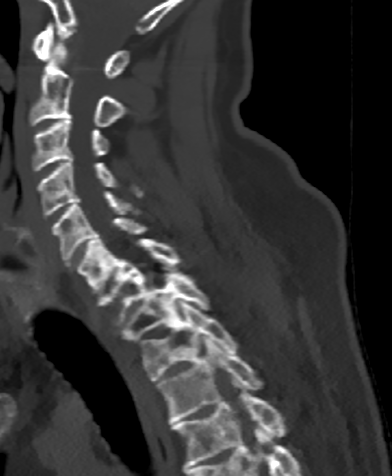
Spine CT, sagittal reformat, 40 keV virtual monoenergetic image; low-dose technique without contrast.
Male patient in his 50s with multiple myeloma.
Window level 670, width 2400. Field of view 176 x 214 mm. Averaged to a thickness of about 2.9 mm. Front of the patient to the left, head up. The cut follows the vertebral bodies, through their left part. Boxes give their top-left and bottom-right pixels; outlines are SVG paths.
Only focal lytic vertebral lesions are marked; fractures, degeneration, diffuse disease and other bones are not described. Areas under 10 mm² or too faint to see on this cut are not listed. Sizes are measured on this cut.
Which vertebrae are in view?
Vertebrae in view: C1 to T5.
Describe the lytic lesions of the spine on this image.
12 mm focal osteolytic lesion, at x1=47 y1=79 x2=68 y2=97.
4 mm focal osteolytic lesion, at x1=41 y1=142 x2=49 y2=149.
6 mm focal osteolytic lesion, at x1=62 y1=219 x2=70 y2=231.
10 mm focal osteolytic lesion, in 5 parts (size of the first), x1=171 y1=331 x2=188 y2=347, x1=134 y1=316 x2=155 y2=330, x1=152 y1=326 x2=170 y2=337, x1=106 y1=278 x2=113 y2=292 and x1=110 y1=300 x2=120 y2=311.
12 mm focal osteolytic lesion, at x1=145 y1=342 x2=166 y2=362.
10 mm focal osteolytic lesion, at x1=196 y1=431 x2=215 y2=450.
6 mm focal osteolytic lesion, at x1=242 y1=458 x2=248 y2=469.